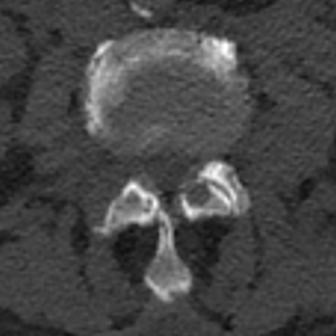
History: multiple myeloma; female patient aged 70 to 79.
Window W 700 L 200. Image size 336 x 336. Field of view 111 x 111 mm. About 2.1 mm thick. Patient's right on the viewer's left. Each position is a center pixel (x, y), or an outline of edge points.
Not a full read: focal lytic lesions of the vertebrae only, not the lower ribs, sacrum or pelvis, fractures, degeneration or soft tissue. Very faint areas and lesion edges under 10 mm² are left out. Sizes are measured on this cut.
Axial CT slice, enlarged on the vertebra, 120 keV virtual monoenergetic image; low-dose technique without contrast.
Region: lumbar spine.
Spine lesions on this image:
[{"label": "osteolytic lesion", "size": "0.6 x 0.6 cm", "location": "center (200, 193)"}]